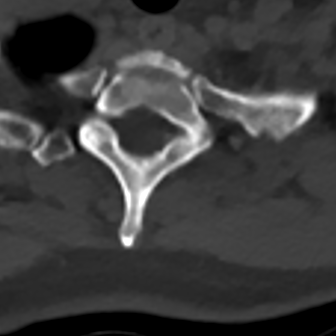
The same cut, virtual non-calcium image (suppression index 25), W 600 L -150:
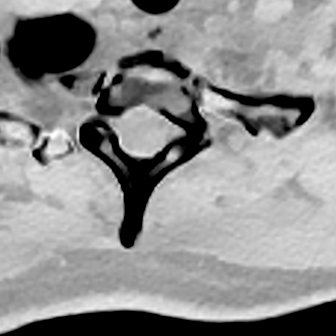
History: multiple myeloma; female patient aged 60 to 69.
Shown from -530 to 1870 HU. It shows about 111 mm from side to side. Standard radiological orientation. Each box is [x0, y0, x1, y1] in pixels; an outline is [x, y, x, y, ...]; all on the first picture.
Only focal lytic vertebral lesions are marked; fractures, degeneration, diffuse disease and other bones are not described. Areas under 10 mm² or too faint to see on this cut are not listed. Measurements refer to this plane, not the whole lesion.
First image: transverse CT image centered on the spine, virtual monoenergetic reconstruction at 40 keV; low-dose technique without contrast.
Region: cervical and thoracic spine.
Levels in the slice: C7, T1 and T2.
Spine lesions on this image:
No lytic lesion is recorded on this cut.